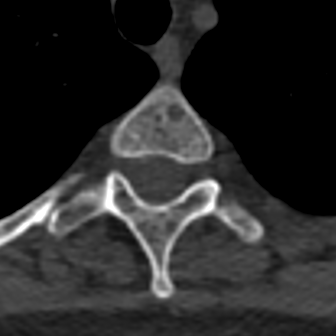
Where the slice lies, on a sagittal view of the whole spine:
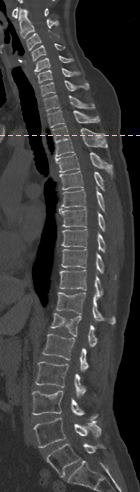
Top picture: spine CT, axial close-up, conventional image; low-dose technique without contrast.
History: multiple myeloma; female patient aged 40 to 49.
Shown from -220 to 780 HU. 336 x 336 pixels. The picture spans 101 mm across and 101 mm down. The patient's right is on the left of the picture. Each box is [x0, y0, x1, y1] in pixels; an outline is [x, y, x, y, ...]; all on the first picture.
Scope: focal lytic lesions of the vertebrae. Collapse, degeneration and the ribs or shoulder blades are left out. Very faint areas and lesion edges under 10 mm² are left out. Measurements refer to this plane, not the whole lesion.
Levels in the slice: T3 and T4.
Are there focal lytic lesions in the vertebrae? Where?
5 x 3 mm osteolytic lesion, at [163, 141, 178, 150].
5 x 4 mm osteolytic lesion, at [169, 105, 181, 120].